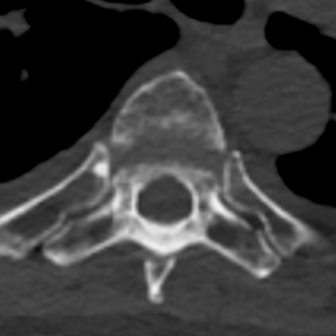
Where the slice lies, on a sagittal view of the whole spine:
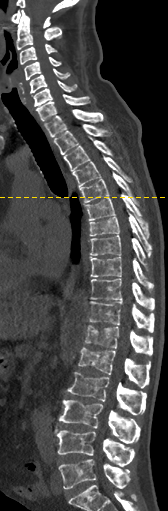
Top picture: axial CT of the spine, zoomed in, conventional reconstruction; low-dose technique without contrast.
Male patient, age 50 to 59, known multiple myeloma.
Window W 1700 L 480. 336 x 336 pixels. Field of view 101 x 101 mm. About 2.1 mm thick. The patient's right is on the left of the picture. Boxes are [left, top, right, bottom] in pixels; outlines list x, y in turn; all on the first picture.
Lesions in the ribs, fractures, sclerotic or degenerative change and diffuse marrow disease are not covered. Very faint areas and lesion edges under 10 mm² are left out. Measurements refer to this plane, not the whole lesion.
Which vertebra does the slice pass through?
The slice cuts parts of T5 and T6.
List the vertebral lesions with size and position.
Focal lytic lesion, 11 mm, outline [171, 82, 187, 88, 188, 98, 194, 102, 193, 109, 187, 109, 181, 103, 167, 98, 172, 91, 165, 86].